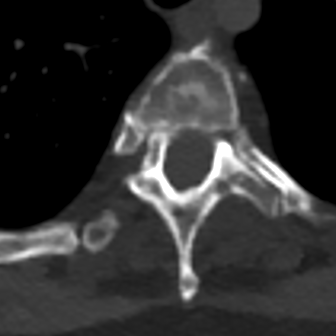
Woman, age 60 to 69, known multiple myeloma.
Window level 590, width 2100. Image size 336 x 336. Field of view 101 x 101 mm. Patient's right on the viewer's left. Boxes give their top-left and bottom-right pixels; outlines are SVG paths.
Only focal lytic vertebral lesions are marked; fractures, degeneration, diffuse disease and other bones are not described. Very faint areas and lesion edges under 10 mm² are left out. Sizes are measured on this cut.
Spine CT, axial close-up, monoenergetic 40 keV image; low-dose, no contrast.
Region: thoracic spine.
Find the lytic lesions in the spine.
[{"label": "focal lytic lesion", "size": "14 mm", "location": "in 2 parts (size of the first), outline M177 66L184 70V77L166 89L161 103H155L150 97L154 86Z and outline M193 63H206L218 72L222 90L213 87L206 75L196 74L192 67Z"}]